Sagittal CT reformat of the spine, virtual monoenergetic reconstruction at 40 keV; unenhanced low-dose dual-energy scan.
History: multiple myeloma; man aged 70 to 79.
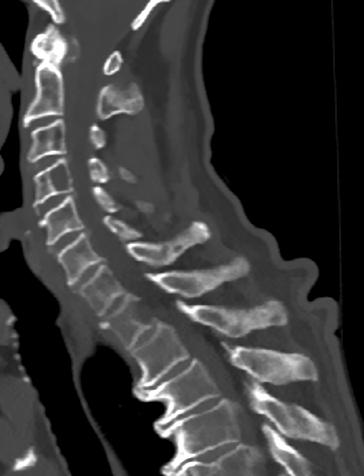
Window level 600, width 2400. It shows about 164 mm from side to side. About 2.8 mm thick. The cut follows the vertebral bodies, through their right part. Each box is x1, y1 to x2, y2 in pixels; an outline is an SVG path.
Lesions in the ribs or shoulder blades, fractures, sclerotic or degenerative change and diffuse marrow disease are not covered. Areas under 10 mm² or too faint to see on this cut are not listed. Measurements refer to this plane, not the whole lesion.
The image shows C1 to T5.
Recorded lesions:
5 by 3 mm lytic lesion, at x1=39 y1=131 x2=45 y2=140. 8 by 3 mm lytic lesion, at x1=55 y1=130 x2=61 y2=147. Lytic lesion, 11 by 8 mm, at x1=50 y1=166 x2=68 y2=189. Lytic lesion, 5 by 4 mm, at x1=62 y1=208 x2=71 y2=216.
Summary: four lytic lesions. Largest: 11 by 8 mm.